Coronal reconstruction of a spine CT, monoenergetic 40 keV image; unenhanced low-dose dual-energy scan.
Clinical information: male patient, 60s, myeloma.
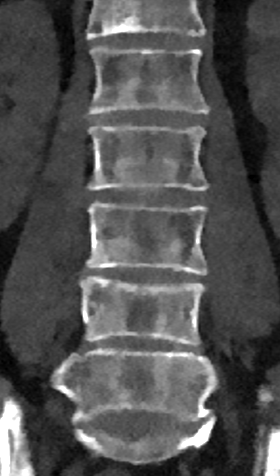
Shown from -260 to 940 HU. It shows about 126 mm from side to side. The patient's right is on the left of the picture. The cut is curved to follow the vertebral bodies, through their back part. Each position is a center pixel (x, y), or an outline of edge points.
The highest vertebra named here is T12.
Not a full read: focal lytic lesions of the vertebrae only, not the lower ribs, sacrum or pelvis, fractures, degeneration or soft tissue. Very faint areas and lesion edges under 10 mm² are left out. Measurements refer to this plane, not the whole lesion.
Vertebrae in view: T12 to L5.
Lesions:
- Focal osteolytic lesion, 5 x 4 mm, at center (97, 27).
- Focal osteolytic lesion, 13 x 9 mm, at center (111, 70).
- Focal osteolytic lesion, 6 x 4 mm, at center (108, 169).
- Focal osteolytic lesion, 11 x 7 mm, seen as 2 separate areas, of which the first was measured, center (184, 170) and center (186, 153).
- Focal osteolytic lesion, 18 x 9 mm, outline (172, 218) (191, 220) (193, 222) (191, 224) (193, 228) (191, 232) (193, 235) (193, 243) (189, 250) (189, 254) (187, 255) (184, 254) (186, 244) (182, 242) (182, 238) (177, 232) (177, 229) (182, 225) (185, 227) (188, 225) (186, 223) (174, 223).
- Focal osteolytic lesion, 16 x 12 mm, at center (142, 314).
- Focal osteolytic lesion, 16 x 12 mm, at center (136, 379).
- Focal osteolytic lesion, 8 x 4 mm, at center (198, 387).